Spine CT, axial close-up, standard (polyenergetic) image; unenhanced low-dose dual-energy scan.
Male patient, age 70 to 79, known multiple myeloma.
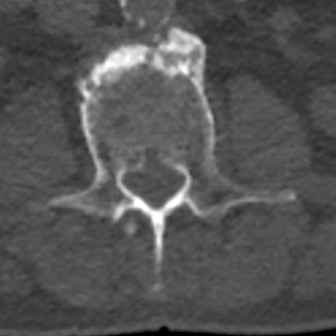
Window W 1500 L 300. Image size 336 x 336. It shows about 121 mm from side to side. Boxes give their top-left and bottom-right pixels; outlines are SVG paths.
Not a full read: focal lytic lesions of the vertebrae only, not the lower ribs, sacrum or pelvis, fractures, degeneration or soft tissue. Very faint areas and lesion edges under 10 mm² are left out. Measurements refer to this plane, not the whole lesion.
Region: lumbar spine.
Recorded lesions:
Focal osteolytic lesion, 0.7 x 0.3 cm, at x1=100 y1=143 x2=109 y2=160.
Focal osteolytic lesion, 0.6 x 0.3 cm, at x1=113 y1=115 x2=127 y2=127.